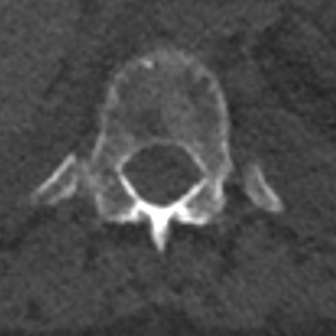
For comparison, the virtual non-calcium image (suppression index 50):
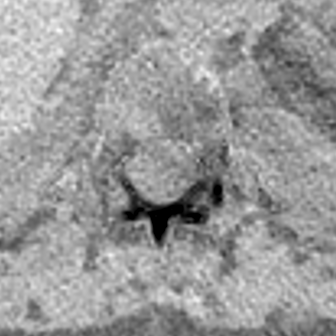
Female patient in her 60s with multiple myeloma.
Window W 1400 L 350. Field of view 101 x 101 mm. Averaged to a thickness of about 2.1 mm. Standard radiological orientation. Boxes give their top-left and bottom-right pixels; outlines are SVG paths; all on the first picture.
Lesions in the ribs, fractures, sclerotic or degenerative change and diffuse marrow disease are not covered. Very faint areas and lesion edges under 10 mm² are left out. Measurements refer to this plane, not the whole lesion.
First image: spine CT, axial close-up, conventional image; unenhanced low-dose dual-energy scan.
The slice lies in the thoracic spine.
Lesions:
13 x 8 mm osteolytic lesion, at x1=128 y1=110 x2=165 y2=137. 8 x 7 mm osteolytic lesion, at x1=187 y1=78 x2=209 y2=101.
In all, two osteolytic lesions on this image. The largest measures 13 x 8 mm.